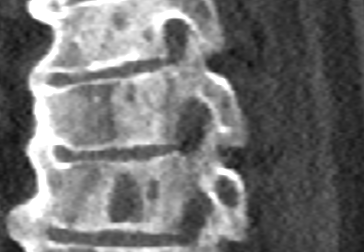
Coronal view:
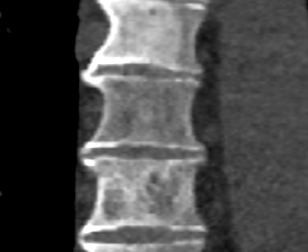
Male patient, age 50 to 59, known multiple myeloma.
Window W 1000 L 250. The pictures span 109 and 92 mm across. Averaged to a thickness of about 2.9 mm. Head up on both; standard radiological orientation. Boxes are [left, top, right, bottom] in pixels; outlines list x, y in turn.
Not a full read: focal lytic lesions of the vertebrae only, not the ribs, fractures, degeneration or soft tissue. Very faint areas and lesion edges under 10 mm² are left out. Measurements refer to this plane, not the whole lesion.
Spine CT, one level in sagittal and coronal reformats, conventional reconstruction; low-dose technique without contrast.
Thoracic spine.
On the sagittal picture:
Lytic lesion, 9 x 5 mm, at [98, 112, 116, 141].
Lytic lesion, 15 x 9 mm, at [111, 174, 142, 222].
Lytic lesion, 7 x 3 mm, at [147, 179, 158, 200].
Lytic lesion, 9 x 5 mm, at [218, 179, 237, 205].
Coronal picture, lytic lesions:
- Lytic lesion, 10 x 7 mm, at [108, 110, 136, 138].
- Lytic lesion, 5 x 4 mm, at [104, 203, 119, 218].
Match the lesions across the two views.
Sagittal [98, 112, 116, 141] matches coronal [108, 110, 136, 138]; AP 6 mm, transverse 8 mm, craniocaudal 9 mm.
The lesion at [111, 174, 142, 222] (sagittal) is the one at [104, 203, 119, 218] (coronal): 9 mm front to back, 5 mm side to side, 14 mm tall.